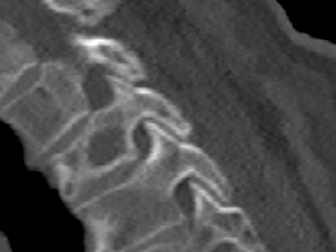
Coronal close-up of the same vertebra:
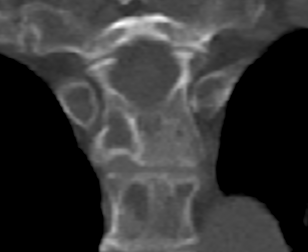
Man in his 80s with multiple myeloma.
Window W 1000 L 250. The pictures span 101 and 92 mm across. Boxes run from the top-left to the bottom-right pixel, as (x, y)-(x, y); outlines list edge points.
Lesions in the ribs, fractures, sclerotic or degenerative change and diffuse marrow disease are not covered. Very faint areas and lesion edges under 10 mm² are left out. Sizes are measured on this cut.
Spine CT, one level in sagittal and coronal reformats, monoenergetic 120 keV image; low-dose technique without contrast.
Region: thoracic spine.
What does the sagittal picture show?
- Osteolytic lesion, 1.4 x 0.9 cm, at (88, 127)-(123, 166).
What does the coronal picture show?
- Osteolytic lesion, 1.2 x 0.8 cm, at (105, 113)-(130, 148).
- Osteolytic lesion, 1.1 x 0.6 cm, at (125, 183)-(147, 220).
- Osteolytic lesion, 0.5 x 0.4 cm, at (177, 183)-(192, 197).
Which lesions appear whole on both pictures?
Sagittal (88, 127)-(123, 166) matches coronal (105, 113)-(130, 148).